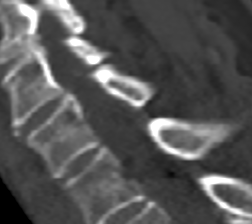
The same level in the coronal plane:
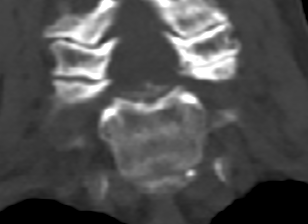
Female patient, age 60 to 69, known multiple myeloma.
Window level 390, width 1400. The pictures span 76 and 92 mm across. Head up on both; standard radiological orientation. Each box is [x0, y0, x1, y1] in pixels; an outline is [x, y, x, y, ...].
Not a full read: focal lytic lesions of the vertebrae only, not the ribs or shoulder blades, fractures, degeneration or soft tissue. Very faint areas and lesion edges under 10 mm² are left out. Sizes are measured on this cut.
Sagittal and coronal CT close-ups of one vertebra, standard (polyenergetic) image; non-contrast, dual-layer spectral CT.
Cervical and thoracic spine.
The pictures are centered on C7. Also in view: C5, C6, T1 and T2.
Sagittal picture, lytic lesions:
- Lytic lesion, 6 x 3 mm, at [22, 64, 40, 75].
- Lytic lesion, 6 x 4 mm, at [64, 110, 80, 125].
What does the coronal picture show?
Lytic lesion, 7 x 4 mm, at [158, 108, 181, 122].
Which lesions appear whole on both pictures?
Sagittal [64, 110, 80, 125] matches coronal [158, 108, 181, 122].